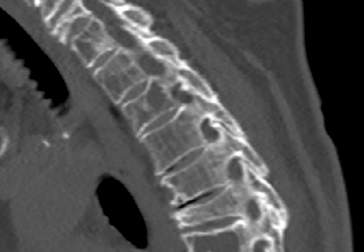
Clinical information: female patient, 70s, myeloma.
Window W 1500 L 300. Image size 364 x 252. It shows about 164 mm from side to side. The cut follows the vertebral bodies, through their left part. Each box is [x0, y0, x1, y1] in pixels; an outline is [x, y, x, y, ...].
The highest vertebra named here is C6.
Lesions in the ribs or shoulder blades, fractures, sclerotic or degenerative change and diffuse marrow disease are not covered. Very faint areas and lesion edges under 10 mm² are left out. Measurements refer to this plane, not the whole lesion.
Sagittal CT reformat of the spine, conventional reconstruction; unenhanced low-dose dual-energy scan.
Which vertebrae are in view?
Vertebrae in view: C6 to T7.
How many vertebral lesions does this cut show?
Six osteolytic lesions.
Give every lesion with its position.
Osteolytic lesion, 10 x 5 mm, at [76, 38, 92, 59].
Osteolytic lesion, 11 x 9 mm, seen as 2 separate areas, of which the first was measured, [105, 75, 127, 95] and [128, 69, 137, 74].
Osteolytic lesion, 8 x 6 mm, at [137, 110, 150, 126].
Osteolytic lesion, 12 x 8 mm, at [148, 83, 164, 110].
Osteolytic lesion, 16 x 12 mm, outline [167, 130, 170, 130, 175, 137, 169, 143, 173, 147, 177, 143, 181, 143, 181, 147, 175, 152, 173, 158, 161, 161, 159, 156, 167, 150, 167, 146, 163, 144, 160, 151, 157, 151, 154, 148, 154, 143, 148, 139, 148, 137].
Osteolytic lesion, partly visible, at [189, 232, 240, 251].